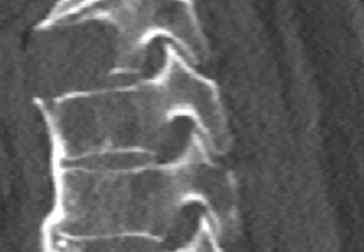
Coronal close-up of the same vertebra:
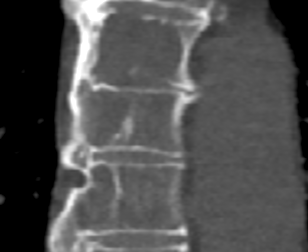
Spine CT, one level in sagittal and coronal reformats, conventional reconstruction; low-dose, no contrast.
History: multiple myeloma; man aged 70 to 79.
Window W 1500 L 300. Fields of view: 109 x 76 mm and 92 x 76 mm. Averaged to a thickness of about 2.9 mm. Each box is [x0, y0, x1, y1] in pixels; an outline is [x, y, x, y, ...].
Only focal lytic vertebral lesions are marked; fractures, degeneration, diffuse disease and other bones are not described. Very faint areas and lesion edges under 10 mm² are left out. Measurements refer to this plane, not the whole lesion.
Region: thoracic spine.
Centered on T6. Neighbors in view: T4, T5, T7 and T8.
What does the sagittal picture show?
27 by 18 mm osteolytic lesion, outline [93, 20, 112, 27, 117, 33, 114, 65, 106, 71, 109, 78, 85, 79, 80, 83, 42, 82, 39, 76, 46, 58, 39, 34, 85, 26]. Osteolytic lesion, 18 by 9 mm, at [63, 98, 94, 154]. Osteolytic lesion, 7 by 6 mm, at [118, 122, 140, 145]. Osteolytic lesion, 10 by 6 mm, at [76, 178, 100, 209]. Osteolytic lesion, 10 by 8 mm, at [131, 172, 159, 199].
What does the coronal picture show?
Osteolytic lesion, 28 by 17 mm, outline [113, 18, 140, 18, 175, 27, 180, 37, 180, 61, 173, 72, 151, 73, 137, 65, 125, 73, 96, 72, 100, 38]. 17 by 9 mm osteolytic lesion, at [93, 92, 128, 145]. 20 by 10 mm osteolytic lesion, at [77, 166, 115, 227]. 10 by 6 mm osteolytic lesion, outline [120, 200, 128, 202, 143, 222, 133, 226, 127, 219, 120, 220].
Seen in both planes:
Sagittal [37, 20, 117, 83] matches coronal [95, 18, 180, 73]; AP 24 mm, transverse 26 mm, craniocaudal 19 mm.
The lesion at [63, 98, 94, 154] (sagittal) is the one at [93, 92, 128, 145] (coronal): 9 mm front to back, 11 mm side to side, 17 mm tall.
Sagittal [76, 178, 100, 209] matches coronal [77, 166, 115, 227]; AP 7 mm, transverse 12 mm, craniocaudal 18 mm.